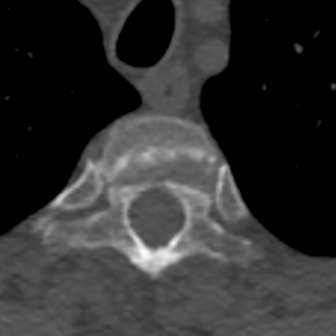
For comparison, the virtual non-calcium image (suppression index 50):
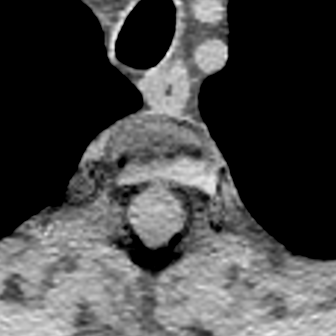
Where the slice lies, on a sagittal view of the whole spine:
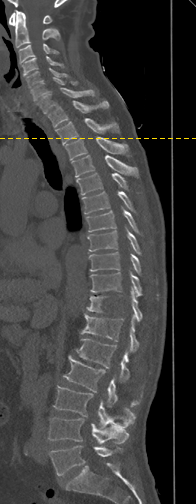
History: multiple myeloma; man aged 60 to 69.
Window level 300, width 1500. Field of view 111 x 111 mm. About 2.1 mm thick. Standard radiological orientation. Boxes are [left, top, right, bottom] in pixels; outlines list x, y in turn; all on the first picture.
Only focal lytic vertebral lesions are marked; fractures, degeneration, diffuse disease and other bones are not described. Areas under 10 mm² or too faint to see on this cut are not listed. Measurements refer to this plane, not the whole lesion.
First image: axial CT slice, enlarged on the vertebra, conventional reconstruction; low-dose technique without contrast.
The slice cuts parts of T2 and T3.
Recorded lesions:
No lytic lesion is recorded on this cut.